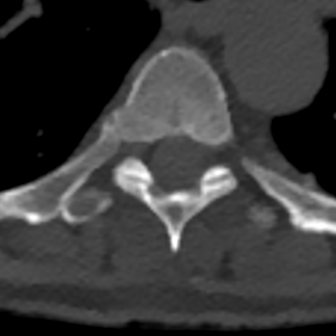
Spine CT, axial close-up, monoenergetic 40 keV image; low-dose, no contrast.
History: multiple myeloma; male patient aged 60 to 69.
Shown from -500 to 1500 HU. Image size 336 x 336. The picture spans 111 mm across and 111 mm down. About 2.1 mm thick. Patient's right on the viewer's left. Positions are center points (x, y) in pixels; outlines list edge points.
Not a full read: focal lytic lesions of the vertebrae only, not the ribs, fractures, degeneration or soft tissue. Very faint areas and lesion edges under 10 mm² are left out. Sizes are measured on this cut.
Region: thoracic spine.
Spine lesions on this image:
No lytic lesion is recorded on this cut.